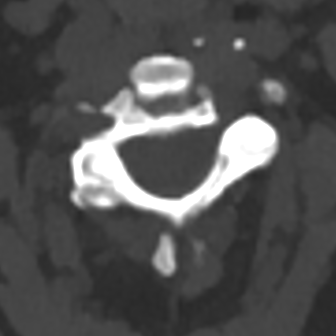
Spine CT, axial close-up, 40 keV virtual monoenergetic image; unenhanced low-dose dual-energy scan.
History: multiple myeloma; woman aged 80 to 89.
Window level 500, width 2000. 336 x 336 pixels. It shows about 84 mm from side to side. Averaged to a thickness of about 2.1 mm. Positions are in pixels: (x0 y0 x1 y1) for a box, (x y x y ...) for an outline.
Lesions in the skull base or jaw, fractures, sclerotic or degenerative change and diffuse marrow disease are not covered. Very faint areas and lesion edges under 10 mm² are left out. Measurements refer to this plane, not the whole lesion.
Cervical spine.
Levels in the slice: C2 and C3.
Lesions:
No lytic lesion is recorded on this cut.